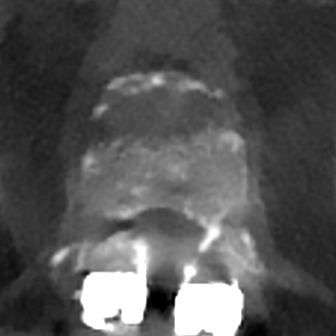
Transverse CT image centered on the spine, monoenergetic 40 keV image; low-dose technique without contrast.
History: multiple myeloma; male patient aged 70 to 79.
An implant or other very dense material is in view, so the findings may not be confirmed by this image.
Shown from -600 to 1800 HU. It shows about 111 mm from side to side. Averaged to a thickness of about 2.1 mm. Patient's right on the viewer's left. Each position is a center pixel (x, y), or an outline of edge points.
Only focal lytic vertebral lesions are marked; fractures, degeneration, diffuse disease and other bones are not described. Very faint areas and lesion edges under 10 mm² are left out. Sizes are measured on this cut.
The slice lies in the thoracic spine.
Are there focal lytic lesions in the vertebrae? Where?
No lytic lesion was outlined on this cut.